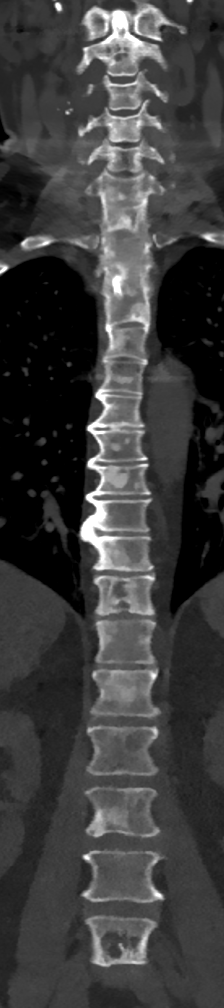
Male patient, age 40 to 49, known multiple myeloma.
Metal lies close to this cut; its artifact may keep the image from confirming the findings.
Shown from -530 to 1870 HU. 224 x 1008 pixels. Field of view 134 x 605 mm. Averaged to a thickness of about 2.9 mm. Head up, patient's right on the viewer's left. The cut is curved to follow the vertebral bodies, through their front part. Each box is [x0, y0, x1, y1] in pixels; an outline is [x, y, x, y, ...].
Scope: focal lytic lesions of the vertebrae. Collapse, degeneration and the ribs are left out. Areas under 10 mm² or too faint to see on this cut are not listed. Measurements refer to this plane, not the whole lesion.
Spine CT, coronal reformat, virtual monoenergetic reconstruction at 40 keV; non-contrast, dual-layer spectral CT.
Vertebrae in view: C1 to L5.
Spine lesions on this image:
- 0.8 x 0.4 cm focal lytic lesion, at [115, 53, 126, 60].
- 1.0 x 0.8 cm focal lytic lesion, at [112, 582, 126, 596].
- 0.8 x 0.4 cm focal lytic lesion, at [117, 601, 129, 607].
- 2.4 x 1.6 cm focal lytic lesion, outline [109, 930, 119, 935, 124, 934, 127, 938, 132, 936, 137, 937, 139, 941, 134, 948, 129, 946, 126, 947, 121, 942, 119, 942, 117, 946, 120, 953, 117, 957, 112, 957, 108, 954, 108, 951, 106, 949, 103, 949, 101, 946, 101, 937].